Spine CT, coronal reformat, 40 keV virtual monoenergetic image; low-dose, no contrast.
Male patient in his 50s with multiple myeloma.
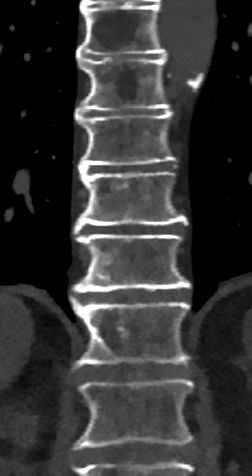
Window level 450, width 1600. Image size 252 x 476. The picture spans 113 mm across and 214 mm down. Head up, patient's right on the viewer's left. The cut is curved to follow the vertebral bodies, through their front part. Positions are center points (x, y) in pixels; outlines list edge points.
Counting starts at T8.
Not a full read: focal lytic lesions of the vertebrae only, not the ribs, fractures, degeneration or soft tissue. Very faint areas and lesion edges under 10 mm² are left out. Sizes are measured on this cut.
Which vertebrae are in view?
The image shows T8 to L3.
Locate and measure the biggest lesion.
23 mm focal lytic lesion, outline (116, 10) (130, 13) (135, 11) (140, 15) (140, 23) (133, 33) (138, 40) (130, 41) (128, 44) (123, 43) (117, 49) (110, 49) (102, 46) (93, 36) (93, 25) (104, 14).
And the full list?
23 mm focal lytic lesion, outline (116, 10) (130, 13) (135, 11) (140, 15) (140, 23) (133, 33) (138, 40) (130, 41) (128, 44) (123, 43) (117, 49) (110, 49) (102, 46) (93, 36) (93, 25) (104, 14).
22 mm focal lytic lesion, outline (124, 62) (132, 69) (139, 67) (135, 77) (137, 87) (134, 99) (122, 100) (115, 91) (114, 81) (110, 79) (107, 82) (102, 82) (97, 75) (98, 69) (101, 71) (101, 75) (111, 73) (115, 66) (122, 69).
8 mm focal lytic lesion, at center (115, 128).
6 mm focal lytic lesion, at center (104, 187).
19 mm focal lytic lesion, in 2 parts (size of the first), center (109, 331) and center (133, 328).